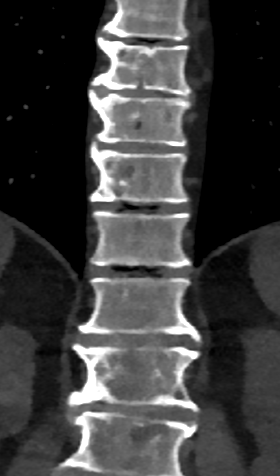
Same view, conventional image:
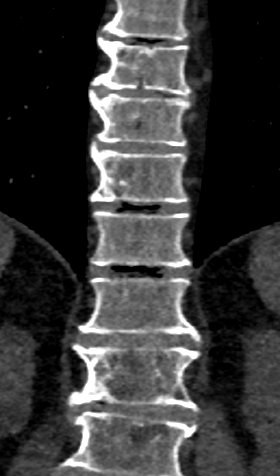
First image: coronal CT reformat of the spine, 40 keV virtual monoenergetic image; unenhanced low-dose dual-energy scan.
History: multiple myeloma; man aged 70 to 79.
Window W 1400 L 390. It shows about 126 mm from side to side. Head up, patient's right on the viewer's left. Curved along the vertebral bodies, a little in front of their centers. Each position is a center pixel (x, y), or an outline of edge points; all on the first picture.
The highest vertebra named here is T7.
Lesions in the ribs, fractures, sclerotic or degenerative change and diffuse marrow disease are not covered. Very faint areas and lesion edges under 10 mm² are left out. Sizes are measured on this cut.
Levels shown: T7 to L2.
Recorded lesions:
0.4 x 0.3 cm osteolytic lesion, at center (167, 116). 0.7 x 0.5 cm osteolytic lesion, at center (126, 172). 0.5 x 0.4 cm osteolytic lesion, at center (178, 394). 1.0 x 0.8 cm osteolytic lesion, at center (140, 437).
In all, four osteolytic lesions on this image. The largest measures 1.0 x 0.8 cm.